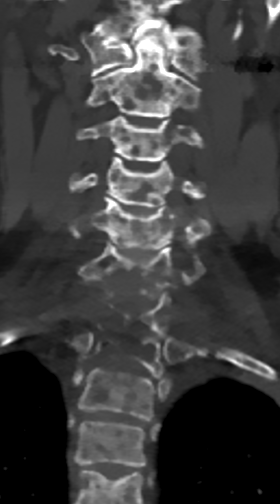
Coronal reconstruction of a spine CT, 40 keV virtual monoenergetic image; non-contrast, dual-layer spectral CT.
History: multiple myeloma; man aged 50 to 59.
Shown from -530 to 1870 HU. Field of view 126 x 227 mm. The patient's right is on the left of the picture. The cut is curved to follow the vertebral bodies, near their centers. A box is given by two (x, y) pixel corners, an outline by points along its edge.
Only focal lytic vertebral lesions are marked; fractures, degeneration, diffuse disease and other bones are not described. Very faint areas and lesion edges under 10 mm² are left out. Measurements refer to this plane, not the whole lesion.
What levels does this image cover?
Vertebrae in view: C1 to T4.
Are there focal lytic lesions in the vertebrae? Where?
- Focal osteolytic lesion, 0.6 x 0.5 cm, at (124, 97)-(134, 109).
- Focal osteolytic lesion, 1.3 x 1.2 cm, outline (146, 74) (151, 74) (162, 84) (160, 95) (157, 99) (151, 92) (148, 92) (144, 99) (139, 98) (135, 94) (137, 89) (135, 83) (141, 83).
- Focal osteolytic lesion, 1.1 x 0.5 cm, at (163, 122)-(175, 145).
- Focal osteolytic lesion, 1.1 x 0.6 cm, at (131, 182)-(152, 200).
- Focal osteolytic lesion, 0.5 x 0.4 cm, at (132, 221)-(140, 232).
- Focal osteolytic lesion, 0.8 x 0.6 cm, at (159, 214)-(175, 229).
- Focal osteolytic lesion, 6.3 x 4.9 cm, seen as 5 separate areas, of which the first was measured, outline (160, 260) (166, 262) (164, 274) (169, 279) (153, 282) (161, 293) (147, 297) (157, 303) (138, 316) (155, 333) (140, 341) (155, 346) (153, 362) (133, 358) (151, 376) (99, 367) (85, 373) (82, 365) (92, 355) (93, 333) (83, 331) (68, 342) (53, 343) (49, 323) (68, 316) (62, 308) (100, 290) (96, 282) (115, 269) (138, 268) (142, 278) (150, 280) (146, 276), (122, 392)-(136, 412), (55, 352)-(79, 364), (95, 391)-(107, 401) and (36, 354)-(53, 359).
- Focal osteolytic lesion, 0.7 x 0.3 cm, at (95, 445)-(109, 451).
- Focal osteolytic lesion, partly visible, seen as 2 separate areas, (124, 486)-(134, 503) and (80, 479)-(88, 488).